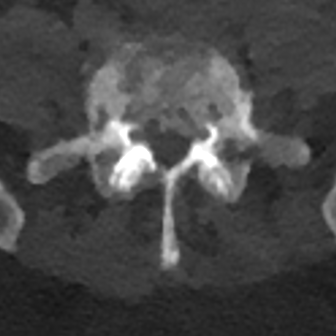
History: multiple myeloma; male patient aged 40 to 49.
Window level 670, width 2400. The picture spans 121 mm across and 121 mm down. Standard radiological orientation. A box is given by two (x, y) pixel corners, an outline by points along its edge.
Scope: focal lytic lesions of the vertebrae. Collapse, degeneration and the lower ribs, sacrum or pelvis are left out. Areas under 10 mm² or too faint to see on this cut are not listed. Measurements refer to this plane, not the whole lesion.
Spine CT, axial close-up, 40 keV virtual monoenergetic image; low-dose, no contrast.
The slice lies in the lumbar spine.
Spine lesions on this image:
Osteolytic lesion, 5 x 3 mm, at (179, 108)-(186, 119). Osteolytic lesion, 5 x 3 mm, at (209, 105)-(219, 118). Osteolytic lesion, 13 x 7 mm, outline (228, 141) (232, 141) (233, 147) (237, 151) (245, 151) (254, 146) (260, 151) (256, 158) (236, 158) (229, 161) (224, 153).
Total: three osteolytic lesions. Largest: 13 x 7 mm.